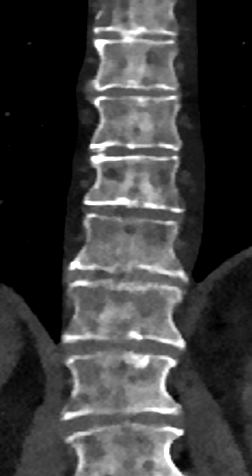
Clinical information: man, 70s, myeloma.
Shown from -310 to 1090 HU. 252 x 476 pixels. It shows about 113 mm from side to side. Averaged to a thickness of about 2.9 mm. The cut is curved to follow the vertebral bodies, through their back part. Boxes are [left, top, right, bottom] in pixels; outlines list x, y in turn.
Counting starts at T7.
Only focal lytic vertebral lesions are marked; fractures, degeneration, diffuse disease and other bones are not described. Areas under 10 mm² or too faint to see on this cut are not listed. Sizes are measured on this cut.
Coronal CT reformat of the spine, monoenergetic 40 keV image; unenhanced low-dose dual-energy scan.
Vertebrae in view: T7 to L2.
Findings:
[{"label": "osteolytic lesion", "size": "partly shown", "location": "in 2 parts, [95, 0, 113, 26] and [119, 0, 129, 11]"},
{"label": "osteolytic lesion", "size": "0.8 x 0.7 cm", "location": "[145, 49, 161, 65]"},
{"label": "osteolytic lesion", "size": "0.9 x 0.5 cm", "location": "[104, 168, 122, 181]"},
{"label": "osteolytic lesion", "size": "0.8 x 0.6 cm", "location": "[158, 169, 170, 185]"},
{"label": "osteolytic lesion", "size": "0.5 x 0.3 cm", "location": "[125, 225, 134, 232]"},
{"label": "osteolytic lesion", "size": "0.7 x 0.5 cm", "location": "[111, 362, 126, 374]"},
{"label": "osteolytic lesion", "size": "0.6 x 0.4 cm", "location": "in 2 parts (size of the first), [84, 436, 96, 444] and [88, 450, 100, 456]"},
{"label": "osteolytic lesion", "size": "0.4 x 0.3 cm", "location": "[143, 461, 150, 469]"}]